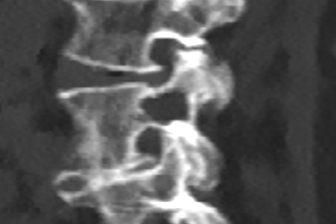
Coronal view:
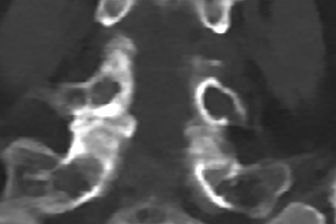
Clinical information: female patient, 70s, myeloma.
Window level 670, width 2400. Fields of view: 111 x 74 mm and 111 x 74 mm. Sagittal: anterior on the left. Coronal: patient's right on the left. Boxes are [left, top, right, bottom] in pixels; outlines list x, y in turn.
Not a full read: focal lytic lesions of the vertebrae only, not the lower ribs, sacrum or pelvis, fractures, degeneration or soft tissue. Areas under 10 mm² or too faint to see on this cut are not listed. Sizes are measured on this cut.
Two enlarged CT reformats of a vertebra, sagittal then coronal, monoenergetic 40 keV image; non-contrast, dual-layer spectral CT.
The pictures show the lumbar spine.
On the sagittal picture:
Focal lytic lesion, partly visible, at [102, 0, 154, 35].
Focal lytic lesion, 1.3 x 0.7 cm, at [99, 121, 125, 157].
Focal lytic lesion, 1.5 x 0.9 cm, at [142, 91, 187, 121].
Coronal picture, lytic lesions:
- Focal lytic lesion, 1.3 x 0.8 cm, at [204, 88, 233, 117].
- Focal lytic lesion, 0.9 x 0.7 cm, at [234, 182, 258, 208].
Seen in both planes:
The lesion at [142, 91, 187, 121] (sagittal) is the one at [204, 88, 233, 117] (coronal): 15 mm front to back, 10 mm side to side, 10 mm tall.